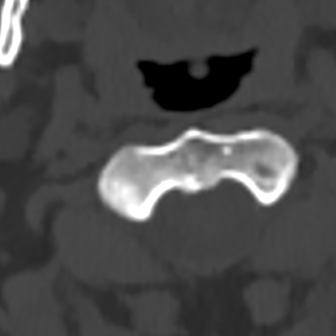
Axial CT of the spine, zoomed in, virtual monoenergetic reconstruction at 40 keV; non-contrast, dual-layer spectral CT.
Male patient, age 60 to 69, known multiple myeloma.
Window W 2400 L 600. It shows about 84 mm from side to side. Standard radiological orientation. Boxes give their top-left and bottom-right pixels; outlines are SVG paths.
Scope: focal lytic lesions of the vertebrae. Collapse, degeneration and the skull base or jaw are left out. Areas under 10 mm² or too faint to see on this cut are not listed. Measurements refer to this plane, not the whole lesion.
The slice passes through C2.
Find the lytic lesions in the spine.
No lytic lesion is recorded on this cut.